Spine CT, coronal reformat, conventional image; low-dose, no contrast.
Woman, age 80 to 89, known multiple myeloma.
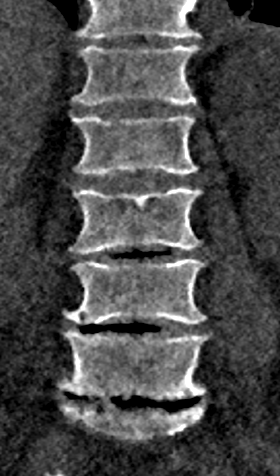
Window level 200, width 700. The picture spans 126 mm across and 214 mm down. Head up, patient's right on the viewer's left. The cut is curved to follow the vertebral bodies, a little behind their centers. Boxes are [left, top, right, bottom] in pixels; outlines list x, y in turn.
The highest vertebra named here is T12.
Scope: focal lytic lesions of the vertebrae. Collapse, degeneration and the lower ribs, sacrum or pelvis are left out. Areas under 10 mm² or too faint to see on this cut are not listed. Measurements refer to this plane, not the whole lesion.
Vertebrae in view: T12 to L5.
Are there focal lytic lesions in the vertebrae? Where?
Focal osteolytic lesion, 6 x 4 mm, at [115, 199, 125, 210].
In all, one focal osteolytic lesion on this image.